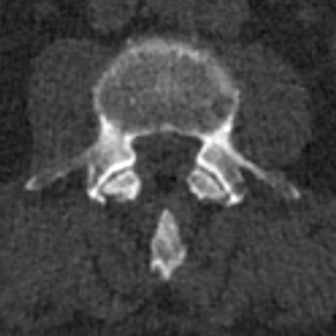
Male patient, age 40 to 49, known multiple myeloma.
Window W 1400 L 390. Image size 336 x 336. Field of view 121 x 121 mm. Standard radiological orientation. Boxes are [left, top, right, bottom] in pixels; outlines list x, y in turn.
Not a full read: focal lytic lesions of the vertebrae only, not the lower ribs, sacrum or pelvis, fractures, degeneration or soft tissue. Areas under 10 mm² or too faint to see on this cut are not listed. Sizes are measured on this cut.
Transverse CT image centered on the spine, conventional reconstruction; low-dose, no contrast.
The slice lies in the lumbar spine.
Recorded lesions:
No focal lytic lesion is marked on this image.